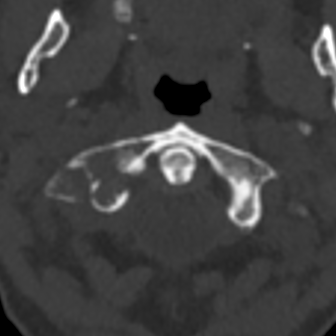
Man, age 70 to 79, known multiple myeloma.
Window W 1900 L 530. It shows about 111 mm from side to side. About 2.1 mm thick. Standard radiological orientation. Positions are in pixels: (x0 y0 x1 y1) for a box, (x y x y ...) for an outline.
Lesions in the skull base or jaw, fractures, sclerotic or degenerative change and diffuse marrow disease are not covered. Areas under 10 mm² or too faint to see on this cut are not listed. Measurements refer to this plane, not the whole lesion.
Axial CT slice, enlarged on the vertebra, conventional reconstruction; non-contrast, dual-layer spectral CT.
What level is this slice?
Levels in the slice: C1 and C2.
The vertebra's cross-section is at (45 123 304 228).
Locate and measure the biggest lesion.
- 18 x 10 mm focal lytic lesion, at (87 150 120 204).